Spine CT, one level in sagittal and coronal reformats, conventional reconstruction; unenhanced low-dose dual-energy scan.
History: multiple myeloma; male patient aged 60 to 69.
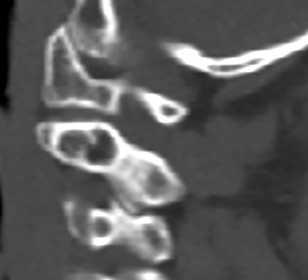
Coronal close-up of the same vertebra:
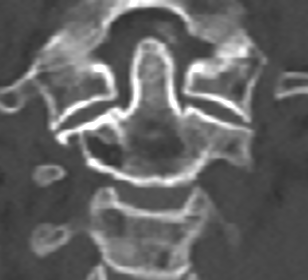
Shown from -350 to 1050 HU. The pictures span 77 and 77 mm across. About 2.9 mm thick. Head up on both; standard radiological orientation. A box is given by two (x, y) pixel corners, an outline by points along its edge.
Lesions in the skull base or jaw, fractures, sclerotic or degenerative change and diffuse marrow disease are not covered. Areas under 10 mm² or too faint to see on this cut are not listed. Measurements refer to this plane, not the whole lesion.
Cervical spine.
Centered on C2. Also in view: C1 and C3.
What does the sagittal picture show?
Focal osteolytic lesion, 7 x 5 mm, outline (102, 136) (110, 141) (110, 156) (104, 160) (94, 160) (88, 156) (88, 148) (96, 145).
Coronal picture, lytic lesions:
Focal osteolytic lesion, 11 x 5 mm, outline (89, 137) (118, 145) (121, 148) (121, 165) (116, 167) (94, 154) (87, 144). 13 x 10 mm focal osteolytic lesion, outline (148, 120) (166, 125) (183, 145) (181, 151) (163, 162) (167, 166) (164, 171) (147, 157) (138, 154) (132, 143) (135, 135) (147, 139) (158, 139) (162, 135) (160, 131) (146, 130). 7 x 4 mm focal osteolytic lesion, outline (108, 209) (117, 210) (125, 218) (125, 227) (119, 234) (103, 219).
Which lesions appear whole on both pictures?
The lesion at (88, 136)-(110, 160) (sagittal) is the one at (87, 137)-(121, 167) (coronal): 6 mm front to back, 9 mm side to side, 8 mm tall.